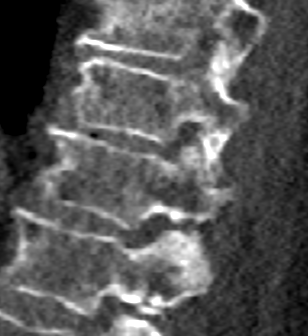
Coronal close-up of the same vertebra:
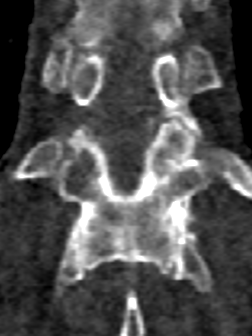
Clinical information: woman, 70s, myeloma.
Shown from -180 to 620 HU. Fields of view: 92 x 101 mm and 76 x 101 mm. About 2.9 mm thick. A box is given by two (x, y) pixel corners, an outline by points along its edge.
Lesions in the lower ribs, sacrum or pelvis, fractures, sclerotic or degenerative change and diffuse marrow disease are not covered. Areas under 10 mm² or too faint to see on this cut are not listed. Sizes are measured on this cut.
Two enlarged CT reformats of a vertebra, sagittal then coronal, conventional image; low-dose, no contrast.
The pictures show the thoracic and lumbar spine.
Centered on T11. Neighbors in view: T9, T10, T12 and L1.
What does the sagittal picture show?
8 x 4 mm lytic lesion, at (97, 74)-(113, 97). 13 x 8 mm lytic lesion, outline (187, 181) (193, 181) (199, 193) (199, 202) (195, 209) (188, 209) (180, 204) (172, 205) (157, 194) (171, 183).
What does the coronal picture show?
Lytic lesion, 11 x 6 mm, outline (83, 160) (91, 162) (91, 170) (86, 176) (87, 182) (74, 193) (66, 184) (66, 177) (73, 166).
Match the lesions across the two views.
Sagittal (157, 181)-(199, 209) matches coronal (66, 160)-(91, 193); AP 13 mm, transverse 8 mm, craniocaudal 10 mm.